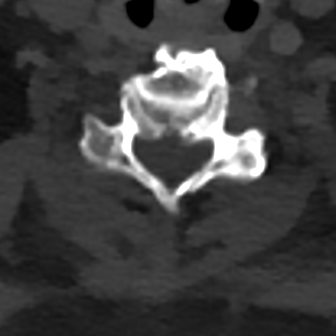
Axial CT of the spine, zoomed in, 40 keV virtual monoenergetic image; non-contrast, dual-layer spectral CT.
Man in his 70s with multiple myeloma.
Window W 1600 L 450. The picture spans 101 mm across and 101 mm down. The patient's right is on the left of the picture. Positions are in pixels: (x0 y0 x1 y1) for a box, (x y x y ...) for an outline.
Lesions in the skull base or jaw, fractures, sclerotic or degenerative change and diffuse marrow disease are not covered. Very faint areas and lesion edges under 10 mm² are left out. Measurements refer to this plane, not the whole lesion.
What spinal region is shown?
Region: cervical spine.
The slice cuts parts of C5 and C6.
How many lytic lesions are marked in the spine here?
One focal osteolytic lesion.
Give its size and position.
- 1.1 x 0.5 cm focal osteolytic lesion, at (153 74 188 90).